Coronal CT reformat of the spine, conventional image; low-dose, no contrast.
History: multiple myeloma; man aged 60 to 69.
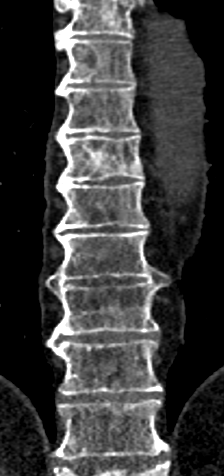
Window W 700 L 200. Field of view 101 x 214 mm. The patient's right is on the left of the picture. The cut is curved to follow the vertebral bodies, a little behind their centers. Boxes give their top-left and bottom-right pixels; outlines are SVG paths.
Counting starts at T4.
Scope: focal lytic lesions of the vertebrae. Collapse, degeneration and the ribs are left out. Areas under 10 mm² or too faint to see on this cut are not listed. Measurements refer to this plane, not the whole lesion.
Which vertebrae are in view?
The image shows T4 to L1.
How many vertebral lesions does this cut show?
Five focal osteolytic lesions.
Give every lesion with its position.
5 x 4 mm focal osteolytic lesion, at x1=117 y1=5 x2=127 y2=14.
7 x 3 mm focal osteolytic lesion, at x1=124 y1=145 x2=131 y2=158.
8 x 7 mm focal osteolytic lesion, in 2 parts (size of the first), x1=87 y1=207 x2=101 y2=223 and x1=106 y1=209 x2=116 y2=219.
21 x 13 mm focal osteolytic lesion, in 2 parts (size of the first), outline M124 238L127 239V243L131 246V250L136 258L129 264L130 259L124 252L122 268L120 265L117 271H115L114 268L111 270L109 267L107 270L95 272L93 269V258L97 261H101L104 257H109L111 255V243L114 245L115 242L116 249L120 253L126 244Z and x1=95 y1=237 x2=102 y2=249.
16 x 8 mm focal osteolytic lesion, in 2 parts (size of the first), x1=111 y1=288 x2=144 y2=306 and x1=89 y1=292 x2=103 y2=309.